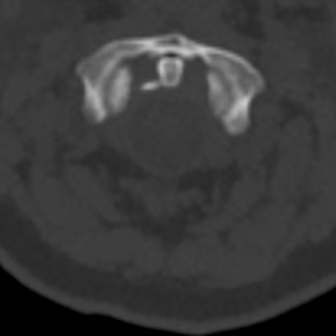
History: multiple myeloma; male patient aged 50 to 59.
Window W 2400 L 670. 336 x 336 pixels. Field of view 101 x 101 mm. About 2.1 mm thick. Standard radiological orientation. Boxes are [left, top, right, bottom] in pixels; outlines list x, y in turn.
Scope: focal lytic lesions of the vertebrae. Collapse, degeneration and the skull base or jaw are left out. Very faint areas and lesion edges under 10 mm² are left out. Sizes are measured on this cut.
Spine CT, axial close-up, conventional reconstruction; low-dose, no contrast.
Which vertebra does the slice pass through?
The slice cuts parts of C1 and C2.
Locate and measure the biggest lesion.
No lytic lesion is recorded on this cut.